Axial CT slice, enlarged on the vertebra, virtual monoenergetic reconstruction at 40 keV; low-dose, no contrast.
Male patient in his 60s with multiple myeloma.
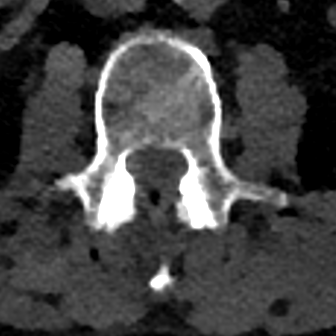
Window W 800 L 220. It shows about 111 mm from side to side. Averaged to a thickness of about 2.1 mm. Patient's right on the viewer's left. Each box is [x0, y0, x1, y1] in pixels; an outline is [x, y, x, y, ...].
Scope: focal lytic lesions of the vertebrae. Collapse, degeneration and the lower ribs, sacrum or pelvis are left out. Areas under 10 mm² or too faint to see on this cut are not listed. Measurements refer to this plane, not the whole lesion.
The slice lies in the lumbar spine.
Vertebra: [58, 32, 285, 228].
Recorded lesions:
11 mm osteolytic lesion, at [104, 100, 130, 125]. 14 mm osteolytic lesion, at [147, 59, 188, 84]. Osteolytic lesion, 8 mm, at [199, 101, 212, 125].
Summary: three osteolytic lesions. The largest measures 14 mm.